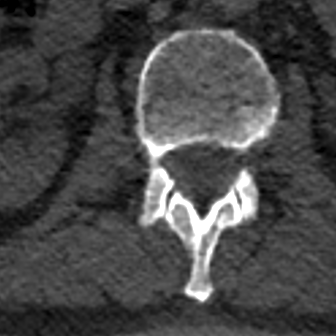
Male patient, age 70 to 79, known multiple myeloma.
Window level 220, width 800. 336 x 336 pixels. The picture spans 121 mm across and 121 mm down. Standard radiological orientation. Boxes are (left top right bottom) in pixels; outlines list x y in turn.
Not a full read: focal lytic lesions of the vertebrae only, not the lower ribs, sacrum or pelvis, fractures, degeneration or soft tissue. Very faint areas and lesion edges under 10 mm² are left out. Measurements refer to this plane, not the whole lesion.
Transverse CT image centered on the spine, conventional reconstruction; non-contrast, dual-layer spectral CT.
Lumbar spine.
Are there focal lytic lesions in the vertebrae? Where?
No lytic lesion is recorded on this cut.